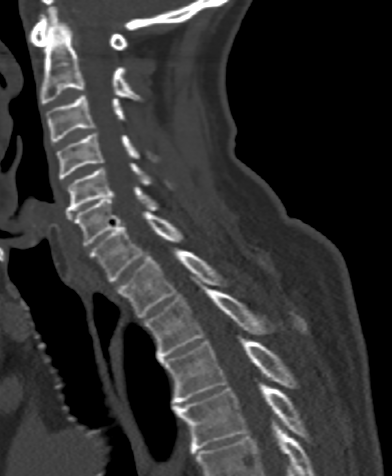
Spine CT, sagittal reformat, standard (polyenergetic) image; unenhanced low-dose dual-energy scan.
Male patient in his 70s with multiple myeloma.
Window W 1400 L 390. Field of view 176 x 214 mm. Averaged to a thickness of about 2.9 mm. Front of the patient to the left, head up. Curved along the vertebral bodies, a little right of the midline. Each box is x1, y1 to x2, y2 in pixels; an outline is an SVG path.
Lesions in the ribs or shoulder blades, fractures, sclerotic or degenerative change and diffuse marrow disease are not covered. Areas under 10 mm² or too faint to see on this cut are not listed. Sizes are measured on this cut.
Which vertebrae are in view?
The image shows C1 to T5.
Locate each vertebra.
C1: x1=29 y1=15 x2=126 y2=49
C2: x1=40 y1=15 x2=139 y2=103
C3: x1=47 y1=95 x2=124 y2=142
C4: x1=57 y1=134 x2=156 y2=178
C5: x1=66 y1=163 x2=150 y2=218
C6: x1=72 y1=187 x2=158 y2=245
C7: x1=90 y1=212 x2=180 y2=282
T1: x1=118 y1=251 x2=223 y2=316
T2: x1=146 y1=290 x2=301 y2=360
T3: x1=162 y1=340 x2=293 y2=403
T4: x1=175 y1=383 x2=308 y2=451
T5: x1=196 y1=423 x2=315 y2=475
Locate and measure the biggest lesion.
7 mm osteolytic lesion, at x1=243 y1=454 x2=254 y2=468.